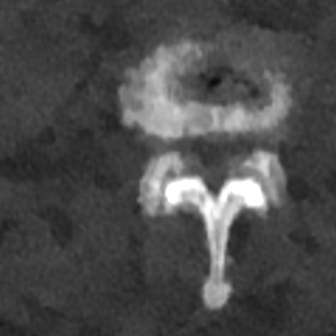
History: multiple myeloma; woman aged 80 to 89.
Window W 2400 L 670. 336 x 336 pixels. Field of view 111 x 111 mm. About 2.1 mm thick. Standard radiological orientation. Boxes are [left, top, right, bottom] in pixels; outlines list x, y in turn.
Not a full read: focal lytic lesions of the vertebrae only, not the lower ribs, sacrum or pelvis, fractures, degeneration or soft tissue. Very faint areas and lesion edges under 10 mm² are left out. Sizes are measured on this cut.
Axial CT slice, enlarged on the vertebra, virtual monoenergetic reconstruction at 40 keV; low-dose, no contrast.
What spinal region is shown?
The slice lies in the lumbar spine.
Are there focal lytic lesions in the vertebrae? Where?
No lytic lesion was outlined on this cut.